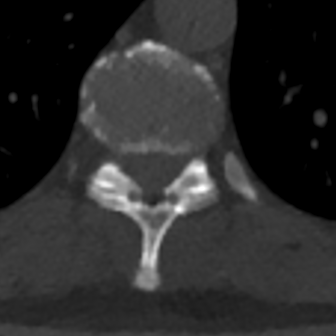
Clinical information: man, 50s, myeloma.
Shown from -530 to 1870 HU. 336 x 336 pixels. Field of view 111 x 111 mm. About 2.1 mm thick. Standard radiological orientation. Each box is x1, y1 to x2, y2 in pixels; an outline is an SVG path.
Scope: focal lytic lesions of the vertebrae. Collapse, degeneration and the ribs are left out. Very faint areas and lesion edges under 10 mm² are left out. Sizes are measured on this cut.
Transverse CT image centered on the spine, monoenergetic 40 keV image; low-dose, no contrast.
Region: thoracic spine.
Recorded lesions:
No focal lytic lesion is marked on this image.